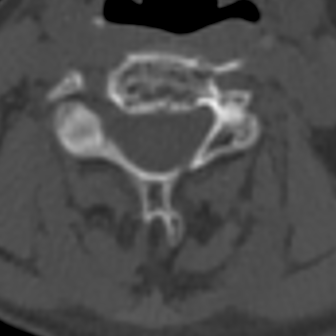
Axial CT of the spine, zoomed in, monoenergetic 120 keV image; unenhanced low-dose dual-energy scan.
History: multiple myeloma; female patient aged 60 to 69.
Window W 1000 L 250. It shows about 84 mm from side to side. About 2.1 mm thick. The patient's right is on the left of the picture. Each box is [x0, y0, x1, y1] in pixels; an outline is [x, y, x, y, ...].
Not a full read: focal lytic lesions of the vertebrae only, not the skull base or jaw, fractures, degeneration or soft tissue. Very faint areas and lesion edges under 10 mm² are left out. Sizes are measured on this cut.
The slice lies in the cervical spine.
Recorded lesions:
Osteolytic lesion, 17 mm, at [128, 83, 195, 101].
Summary: one osteolytic lesion.